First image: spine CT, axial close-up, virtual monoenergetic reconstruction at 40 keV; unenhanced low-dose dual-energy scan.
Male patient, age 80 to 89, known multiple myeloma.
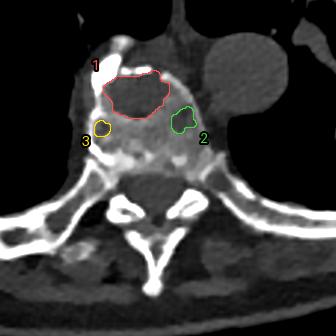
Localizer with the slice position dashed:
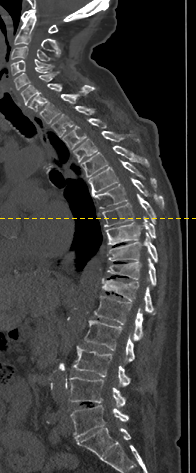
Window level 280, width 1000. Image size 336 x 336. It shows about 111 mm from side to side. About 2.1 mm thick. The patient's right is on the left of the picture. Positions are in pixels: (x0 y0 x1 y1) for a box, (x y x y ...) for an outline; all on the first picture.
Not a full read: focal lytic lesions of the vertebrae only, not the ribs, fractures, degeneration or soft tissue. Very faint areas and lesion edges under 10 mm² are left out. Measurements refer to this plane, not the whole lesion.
Levels in the slice: T8 and T9.
The vertebra's cross-section is at (86 38 210 295).
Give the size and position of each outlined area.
1. 21 by 15 mm osteolytic lesion, at (104 71 168 117).
2. 9 by 7 mm osteolytic lesion, at (172 107 195 132).
3. 6 by 5 mm osteolytic lesion, at (95 121 109 135).